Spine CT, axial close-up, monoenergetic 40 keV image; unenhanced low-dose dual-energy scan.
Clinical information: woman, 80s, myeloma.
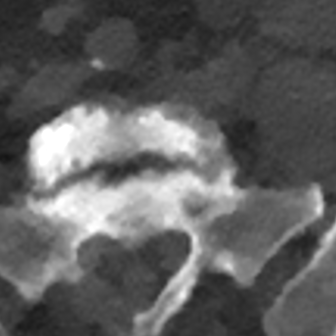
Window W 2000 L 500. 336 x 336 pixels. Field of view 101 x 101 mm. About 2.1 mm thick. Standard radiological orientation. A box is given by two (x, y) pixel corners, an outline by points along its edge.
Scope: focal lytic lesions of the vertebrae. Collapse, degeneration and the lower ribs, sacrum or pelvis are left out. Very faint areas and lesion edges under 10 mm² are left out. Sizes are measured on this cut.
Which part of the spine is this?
The slice lies in the lumbar spine.
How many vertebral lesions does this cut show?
No focal lytic lesion is marked on this image.